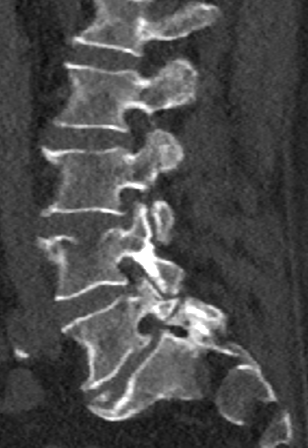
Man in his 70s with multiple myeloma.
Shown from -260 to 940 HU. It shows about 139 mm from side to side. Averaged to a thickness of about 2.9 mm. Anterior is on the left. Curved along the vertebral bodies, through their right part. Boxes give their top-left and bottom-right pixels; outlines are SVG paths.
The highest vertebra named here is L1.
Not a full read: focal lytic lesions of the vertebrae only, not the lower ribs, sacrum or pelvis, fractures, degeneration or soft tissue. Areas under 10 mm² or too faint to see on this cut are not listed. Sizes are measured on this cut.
Sagittal reconstruction of a spine CT, standard (polyenergetic) image; non-contrast, dual-layer spectral CT.
Levels shown: L1 to L5.
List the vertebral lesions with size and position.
Focal lytic lesion, 1.5 x 0.7 cm, at x1=62 y1=241 x2=95 y2=256. Focal lytic lesion, 0.5 x 0.4 cm, at x1=70 y1=328 x2=80 y2=336. Focal lytic lesion, 0.9 x 0.7 cm, at x1=98 y1=333 x2=117 y2=351. Focal lytic lesion, 0.5 x 0.4 cm, at x1=116 y1=301 x2=126 y2=309.
Summary: four focal lytic lesions. Largest: 1.5 x 0.7 cm.